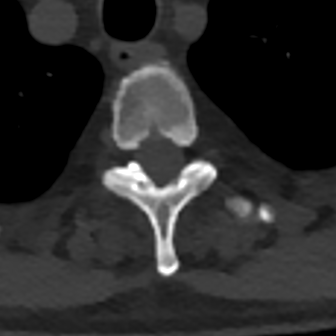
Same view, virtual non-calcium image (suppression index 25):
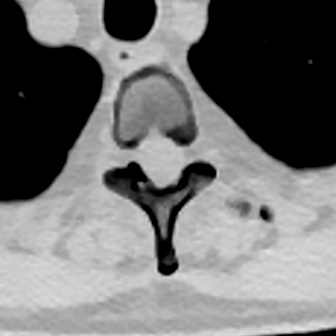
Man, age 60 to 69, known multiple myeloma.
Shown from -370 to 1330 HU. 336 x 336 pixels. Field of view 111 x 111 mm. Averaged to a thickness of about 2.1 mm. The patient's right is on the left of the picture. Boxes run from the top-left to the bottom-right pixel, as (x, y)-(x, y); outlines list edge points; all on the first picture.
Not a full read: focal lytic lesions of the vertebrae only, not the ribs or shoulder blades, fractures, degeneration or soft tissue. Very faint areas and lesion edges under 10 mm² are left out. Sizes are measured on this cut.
First image: transverse CT image centered on the spine, 40 keV virtual monoenergetic image; low-dose, no contrast.
The slice lies in the thoracic spine.
Levels in the slice: T3 and T4.
Findings:
No focal lytic lesion is marked on this image.